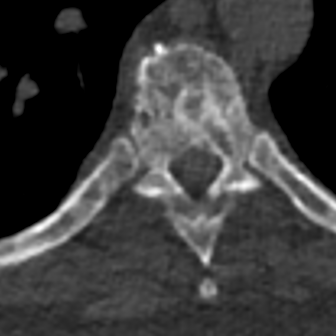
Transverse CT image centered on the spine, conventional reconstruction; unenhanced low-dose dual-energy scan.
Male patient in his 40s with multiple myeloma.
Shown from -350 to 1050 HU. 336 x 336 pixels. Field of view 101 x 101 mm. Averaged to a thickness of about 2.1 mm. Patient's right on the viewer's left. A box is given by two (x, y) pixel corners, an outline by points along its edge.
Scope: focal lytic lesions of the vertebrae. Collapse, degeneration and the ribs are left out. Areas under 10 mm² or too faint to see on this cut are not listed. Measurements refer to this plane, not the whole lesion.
Region: thoracic spine.
The slice cuts parts of T8 and T9.
Vertebra: (132, 44)-(261, 196).
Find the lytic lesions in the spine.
Osteolytic lesion, 4 by 3 mm, at (139, 112)-(150, 126). Osteolytic lesion, 6 by 5 mm, at (159, 83)-(176, 98). Osteolytic lesion, 10 by 5 mm, outline (172, 54) (182, 54) (187, 65) (198, 70) (199, 74) (190, 79) (177, 71) (171, 61). Osteolytic lesion, 9 by 3 mm, at (210, 132)-(231, 153).
In all, four osteolytic lesions on this image. The largest measures 10 by 5 mm.